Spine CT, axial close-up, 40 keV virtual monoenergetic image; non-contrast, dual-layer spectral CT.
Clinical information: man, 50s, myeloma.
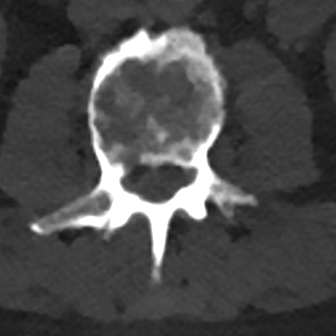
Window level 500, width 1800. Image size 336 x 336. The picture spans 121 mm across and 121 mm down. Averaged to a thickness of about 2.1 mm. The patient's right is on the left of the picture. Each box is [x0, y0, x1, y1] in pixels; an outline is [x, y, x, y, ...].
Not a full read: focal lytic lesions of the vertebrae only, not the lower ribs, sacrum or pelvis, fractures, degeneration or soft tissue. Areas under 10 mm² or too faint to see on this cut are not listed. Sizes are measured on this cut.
The slice lies in the lumbar spine.
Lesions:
44 mm focal osteolytic lesion, outline [129, 60, 139, 65, 152, 60, 155, 73, 161, 73, 174, 60, 186, 60, 185, 76, 203, 100, 196, 113, 201, 126, 195, 138, 189, 128, 184, 128, 182, 137, 171, 141, 175, 127, 148, 112, 138, 124, 132, 144, 140, 146, 137, 164, 132, 167, 123, 162, 123, 153, 132, 147, 105, 141, 96, 123, 103, 129, 109, 125, 109, 116, 96, 108, 96, 101, 115, 77, 114, 101, 131, 118, 143, 112, 145, 96, 120, 69].
Total: one focal osteolytic lesion.